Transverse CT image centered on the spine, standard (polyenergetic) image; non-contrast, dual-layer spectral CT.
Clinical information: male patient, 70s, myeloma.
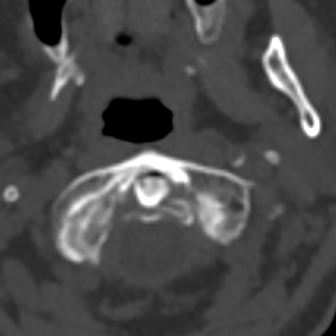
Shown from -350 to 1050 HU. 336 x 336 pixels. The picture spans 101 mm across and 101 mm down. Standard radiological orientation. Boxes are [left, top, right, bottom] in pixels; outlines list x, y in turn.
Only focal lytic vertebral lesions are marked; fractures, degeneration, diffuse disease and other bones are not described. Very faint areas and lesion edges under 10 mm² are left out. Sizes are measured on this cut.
The slice cuts parts of C1 and C2.
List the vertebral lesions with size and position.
No focal lytic lesion is marked on this image.